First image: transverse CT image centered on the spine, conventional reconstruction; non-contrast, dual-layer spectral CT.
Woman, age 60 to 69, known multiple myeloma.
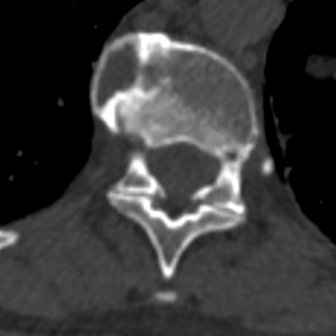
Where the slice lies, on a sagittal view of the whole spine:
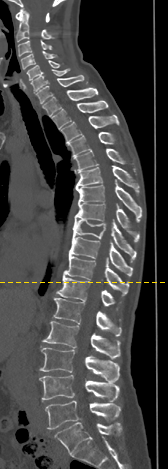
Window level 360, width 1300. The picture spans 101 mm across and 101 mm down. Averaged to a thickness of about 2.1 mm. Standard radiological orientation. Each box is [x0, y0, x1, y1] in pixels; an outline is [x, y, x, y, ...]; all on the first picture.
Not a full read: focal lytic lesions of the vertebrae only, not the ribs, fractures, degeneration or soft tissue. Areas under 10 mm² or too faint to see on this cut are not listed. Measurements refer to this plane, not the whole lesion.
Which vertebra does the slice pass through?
The slice cuts parts of T11 and T12.
The vertebra's cross-section is at [95, 33, 260, 218].
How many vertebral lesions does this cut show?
One lytic lesion.
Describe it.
- 1.9 x 1.0 cm lytic lesion, in 2 parts (size of the first), outline [127, 46, 131, 48, 134, 57, 134, 78, 128, 84, 124, 83, 116, 88, 104, 102, 99, 102, 100, 80, 106, 64, 116, 51] and [144, 65, 158, 82].